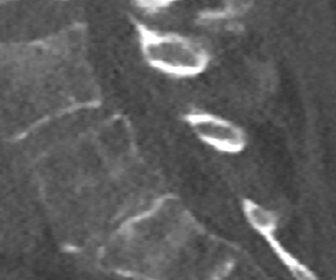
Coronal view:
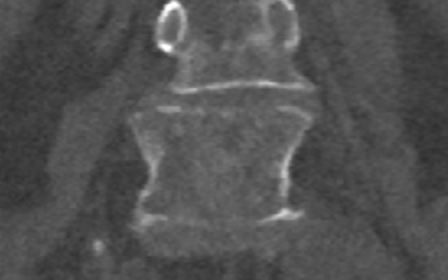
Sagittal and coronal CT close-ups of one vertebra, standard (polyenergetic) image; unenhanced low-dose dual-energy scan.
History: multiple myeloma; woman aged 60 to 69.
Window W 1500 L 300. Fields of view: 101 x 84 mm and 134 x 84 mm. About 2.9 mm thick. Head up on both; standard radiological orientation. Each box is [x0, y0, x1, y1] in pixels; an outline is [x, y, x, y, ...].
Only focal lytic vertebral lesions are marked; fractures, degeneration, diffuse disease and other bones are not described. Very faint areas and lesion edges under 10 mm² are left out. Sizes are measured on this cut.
The pictures show the lumbar spine.
The pictures are centered on L5. Neighbors in view: L3 and L4.
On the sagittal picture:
9 x 5 mm osteolytic lesion, outline [83, 145, 93, 148, 100, 159, 99, 169, 85, 167]. Osteolytic lesion, 11 x 8 mm, outline [115, 121, 122, 122, 127, 142, 126, 148, 117, 156, 101, 139, 103, 132, 114, 128]; attenuation near 30 HU.
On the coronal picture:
Osteolytic lesion, 7 x 5 mm, at [213, 59, 233, 79]. 10 x 4 mm osteolytic lesion, outline [277, 14, 284, 18, 286, 26, 285, 36, 279, 45, 275, 43, 276, 28, 271, 23]. 8 x 4 mm osteolytic lesion, outline [232, 124, 238, 127, 238, 138, 235, 146, 227, 149, 223, 146, 224, 132].
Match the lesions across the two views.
Sagittal [82, 145, 100, 170] matches coronal [223, 124, 238, 149]; AP 6 mm, transverse 5 mm, craniocaudal 8 mm.